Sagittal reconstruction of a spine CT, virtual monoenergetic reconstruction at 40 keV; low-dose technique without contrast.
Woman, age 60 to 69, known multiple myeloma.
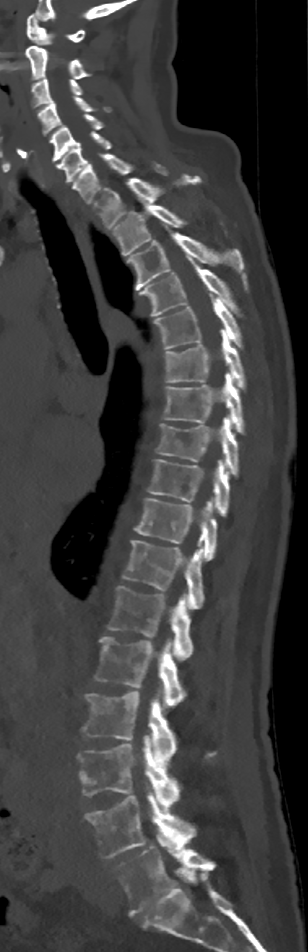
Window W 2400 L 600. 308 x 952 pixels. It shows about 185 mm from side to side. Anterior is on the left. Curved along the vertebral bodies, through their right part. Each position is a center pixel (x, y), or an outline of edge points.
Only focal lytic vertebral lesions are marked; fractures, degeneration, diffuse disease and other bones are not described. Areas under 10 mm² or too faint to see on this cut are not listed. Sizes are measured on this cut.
Levels shown: C1 to L5.
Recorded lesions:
Lytic lesion, 0.7 x 0.5 cm, at center (72, 159).
Lytic lesion, 1.3 x 1.0 cm, at center (150, 259).
Lytic lesion, 0.6 x 0.4 cm, at center (174, 409).
Lytic lesion, 1.1 x 0.8 cm, at center (184, 439).
Lytic lesion, 0.7 x 0.5 cm, at center (185, 489).
Lytic lesion, 1.1 x 0.6 cm, at center (119, 651).
Lytic lesion, 0.6 x 0.4 cm, at center (139, 657).
Lytic lesion, 2.2 x 1.4 cm, outline (98, 757) (102, 757) (106, 760) (109, 760) (109, 762) (113, 765) (109, 771) (116, 772) (118, 776) (117, 780) (109, 785) (107, 785) (107, 781) (110, 779) (110, 774) (104, 769) (104, 766) (101, 766) (98, 775) (94, 776) (90, 776) (84, 769) (89, 764) (93, 763).
Lytic lesion, 0.9 x 0.5 cm, at center (120, 820).